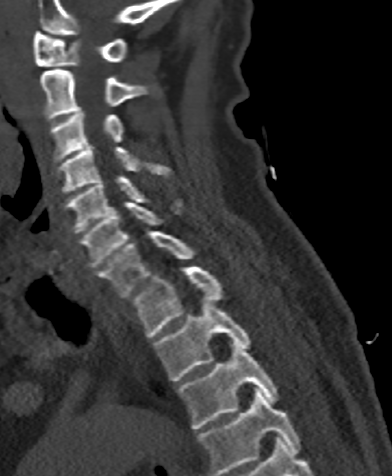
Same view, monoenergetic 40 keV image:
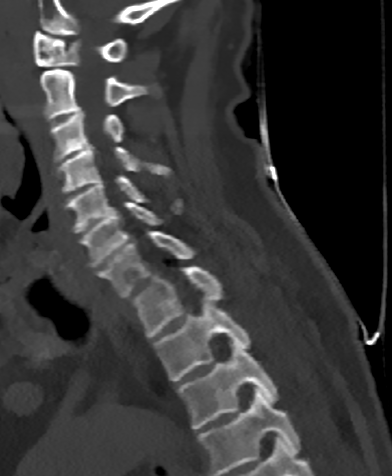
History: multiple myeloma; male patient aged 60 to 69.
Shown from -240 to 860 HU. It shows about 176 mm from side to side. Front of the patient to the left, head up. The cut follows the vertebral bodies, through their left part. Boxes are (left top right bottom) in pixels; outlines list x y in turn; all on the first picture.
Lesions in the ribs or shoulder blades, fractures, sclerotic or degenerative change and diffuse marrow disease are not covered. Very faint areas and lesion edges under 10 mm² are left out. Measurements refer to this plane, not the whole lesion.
Top picture: sagittal reconstruction of a spine CT, conventional reconstruction; non-contrast, dual-layer spectral CT.
Levels shown: C1 to T5.
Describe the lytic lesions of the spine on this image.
[{"label": "osteolytic lesion", "size": "8 mm", "location": "(124 270 139 282)"}]